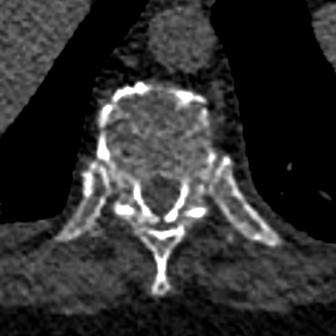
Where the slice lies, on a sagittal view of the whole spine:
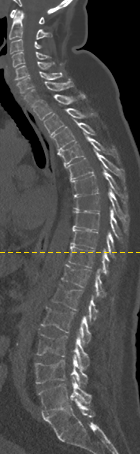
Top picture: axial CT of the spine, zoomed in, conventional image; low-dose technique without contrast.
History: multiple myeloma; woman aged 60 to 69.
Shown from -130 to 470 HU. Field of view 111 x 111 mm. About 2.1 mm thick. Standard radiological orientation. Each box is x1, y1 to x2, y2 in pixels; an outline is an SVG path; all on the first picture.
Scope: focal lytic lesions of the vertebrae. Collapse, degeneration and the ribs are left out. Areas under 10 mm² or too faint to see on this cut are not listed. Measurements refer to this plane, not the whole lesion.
The slice cuts parts of T9 and T10.
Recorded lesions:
[{"label": "focal osteolytic lesion", "size": "18 mm", "location": "seen as 2 separate areas, of which the first was measured, x1=120 y1=91 x2=174 y2=128 and x1=106 y1=119 x2=136 y2=155"}]